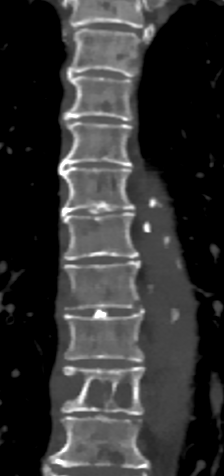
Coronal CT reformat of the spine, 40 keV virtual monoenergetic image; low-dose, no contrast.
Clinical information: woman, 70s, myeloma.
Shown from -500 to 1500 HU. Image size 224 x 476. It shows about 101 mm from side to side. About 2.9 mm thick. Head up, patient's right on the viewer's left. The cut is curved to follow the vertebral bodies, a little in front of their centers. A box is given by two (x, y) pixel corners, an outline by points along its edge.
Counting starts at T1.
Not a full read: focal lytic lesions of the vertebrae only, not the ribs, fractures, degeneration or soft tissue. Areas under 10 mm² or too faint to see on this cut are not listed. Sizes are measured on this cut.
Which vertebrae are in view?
Levels shown: T1 to T10.
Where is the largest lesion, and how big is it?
Focal lytic lesion, 22 mm, seen as 2 separate areas, of which the first was measured, (85, 377)-(131, 406) and (69, 373)-(85, 399).
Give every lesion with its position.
- Focal lytic lesion, 6 mm, at (97, 2)-(109, 8).
- Focal lytic lesion, 6 mm, seen as 2 separate areas, of which the first was measured, (100, 101)-(111, 111) and (114, 99)-(122, 109).
- Focal lytic lesion, 13 mm, at (96, 136)-(120, 156).
- Focal lytic lesion, 8 mm, seen as 2 separate areas, of which the first was measured, (97, 176)-(107, 191) and (110, 177)-(116, 190).
- Focal lytic lesion, 6 mm, at (69, 293)-(80, 306).
- Focal lytic lesion, 22 mm, seen as 2 separate areas, of which the first was measured, (85, 377)-(131, 406) and (69, 373)-(85, 399).
- Focal lytic lesion, 5 mm, at (76, 443)-(85, 452).
- Focal lytic lesion, 13 mm, at (97, 444)-(124, 465).